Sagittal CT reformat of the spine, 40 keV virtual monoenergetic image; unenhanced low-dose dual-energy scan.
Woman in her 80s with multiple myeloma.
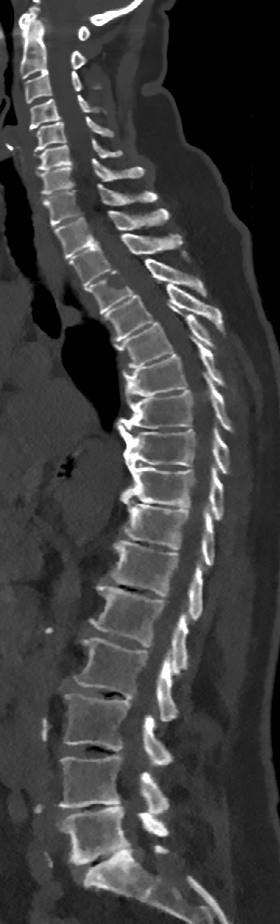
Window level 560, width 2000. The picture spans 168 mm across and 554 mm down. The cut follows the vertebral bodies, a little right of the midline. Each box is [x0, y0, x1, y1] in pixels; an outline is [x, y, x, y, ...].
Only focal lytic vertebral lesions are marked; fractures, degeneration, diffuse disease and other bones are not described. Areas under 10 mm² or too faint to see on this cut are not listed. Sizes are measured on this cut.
Vertebrae in view: C1 to L5.
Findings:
Focal lytic lesion, 6 mm, at [45, 107, 52, 115].
Focal lytic lesion, 16 mm, at [100, 274, 124, 288].